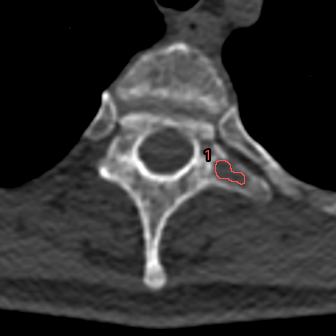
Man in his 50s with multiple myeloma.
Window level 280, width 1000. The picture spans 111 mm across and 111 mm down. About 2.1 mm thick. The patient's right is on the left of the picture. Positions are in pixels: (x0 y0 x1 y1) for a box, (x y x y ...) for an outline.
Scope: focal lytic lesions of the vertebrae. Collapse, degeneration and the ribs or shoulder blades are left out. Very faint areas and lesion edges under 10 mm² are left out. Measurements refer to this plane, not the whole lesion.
Transverse CT image centered on the spine, conventional reconstruction; non-contrast, dual-layer spectral CT.
Thoracic spine.
The slice cuts parts of T2 and T3.
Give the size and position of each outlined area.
1. 11 x 5 mm lytic lesion, outline (219 161 226 162 231 172 240 173 243 176 243 182 220 177 216 171).